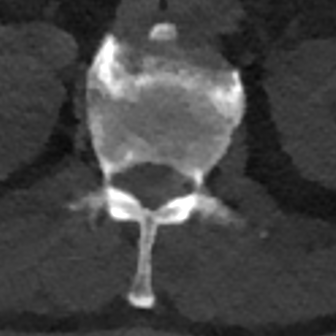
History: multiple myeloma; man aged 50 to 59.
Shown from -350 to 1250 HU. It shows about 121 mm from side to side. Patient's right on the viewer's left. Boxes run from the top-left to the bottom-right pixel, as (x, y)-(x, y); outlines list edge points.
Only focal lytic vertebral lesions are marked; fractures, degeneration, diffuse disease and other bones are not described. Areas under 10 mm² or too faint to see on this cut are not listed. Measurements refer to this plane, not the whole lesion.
Axial CT of the spine, zoomed in, virtual monoenergetic reconstruction at 40 keV; non-contrast, dual-layer spectral CT.
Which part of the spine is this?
Lumbar spine.
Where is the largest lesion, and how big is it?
No lytic lesion is recorded on this cut.